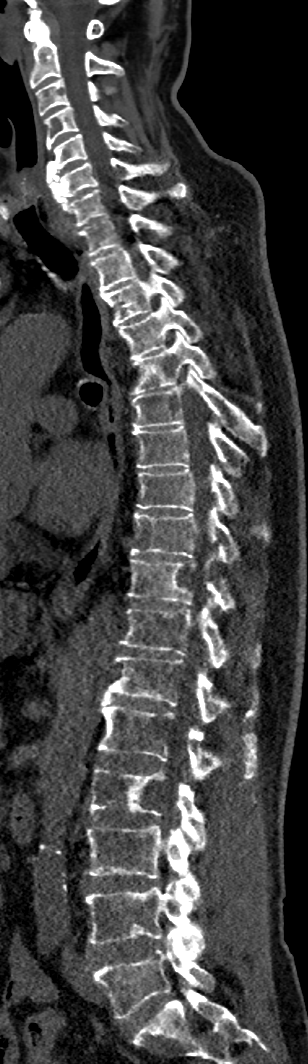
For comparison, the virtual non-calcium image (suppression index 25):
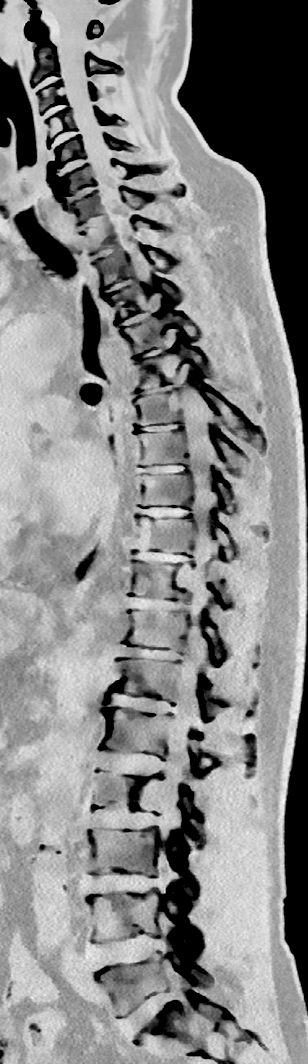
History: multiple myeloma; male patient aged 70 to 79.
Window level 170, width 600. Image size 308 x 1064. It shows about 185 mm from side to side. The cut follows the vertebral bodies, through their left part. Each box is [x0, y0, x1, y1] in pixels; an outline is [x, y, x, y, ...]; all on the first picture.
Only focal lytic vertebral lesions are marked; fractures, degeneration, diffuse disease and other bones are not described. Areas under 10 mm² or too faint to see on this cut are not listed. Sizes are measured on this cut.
Top picture: sagittal CT reformat of the spine, conventional image; non-contrast, dual-layer spectral CT.
Vertebrae in view: C1 to L5.
Findings:
Focal osteolytic lesion, 5 by 4 mm, at [58, 88, 65, 94]. Focal osteolytic lesion, 12 by 8 mm, at [50, 118, 62, 137]; about 70 HU inside. Focal osteolytic lesion, 7 by 5 mm, at [63, 150, 70, 159]. Focal osteolytic lesion, 7 by 4 mm, at [117, 166, 124, 175]. Focal osteolytic lesion, 10 by 5 mm, at [115, 302, 125, 316]. 7 by 6 mm focal osteolytic lesion, at [136, 294, 145, 304]. Focal osteolytic lesion, 18 by 9 mm, at [124, 328, 144, 352]; about 120 HU inside. Focal osteolytic lesion, 10 by 7 mm, at [145, 375, 158, 387]. 14 by 10 mm focal osteolytic lesion, at [162, 355, 179, 376]; about 50 HU inside. Focal osteolytic lesion, 11 by 6 mm, at [169, 395, 178, 412]; about 40 HU inside. Focal osteolytic lesion, 6 by 3 mm, at [148, 450, 154, 457]. Focal osteolytic lesion, 15 by 9 mm, at [146, 480, 161, 501]; about 50 HU inside. 19 by 8 mm focal osteolytic lesion, at [137, 520, 150, 550]; about 50 HU inside. 14 by 9 mm focal osteolytic lesion, at [177, 564, 191, 586]; about 30 HU inside. Focal osteolytic lesion, 4 by 3 mm, at [138, 614, 143, 620]. 12 by 9 mm focal osteolytic lesion, at [151, 718, 169, 733]; about 10 HU inside. Focal osteolytic lesion, 24 by 19 mm, seen as 2 separate areas, of which the first was measured, outline [99, 773, 117, 776, 124, 780, 126, 787, 123, 791, 126, 799, 125, 803, 116, 802, 114, 799, 109, 799, 104, 804, 96, 802, 96, 791, 94, 786] and [140, 780, 161, 809]; about 30 HU inside. 35 by 14 mm focal osteolytic lesion, outline [107, 832, 120, 832, 123, 834, 135, 832, 143, 840, 146, 838, 146, 835, 152, 835, 153, 840, 151, 842, 143, 842, 135, 849, 125, 849, 120, 853, 101, 853, 98, 856, 99, 846, 97, 841]; about 40 HU inside. 26 by 16 mm focal osteolytic lesion, seen as 2 separate areas, of which the first was measured, outline [98, 898, 108, 900, 110, 908, 117, 912, 118, 919, 122, 921, 119, 935, 114, 937, 112, 935, 107, 935, 97, 938, 100, 934, 97, 929, 95, 911, 95, 904] and [132, 896, 157, 931]; about 40 HU inside.
Total: 19 focal osteolytic lesions. Largest: 35 by 14 mm.